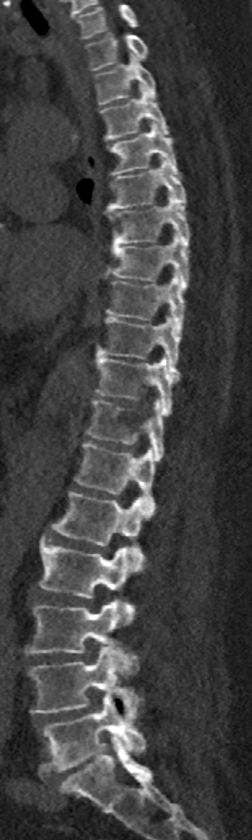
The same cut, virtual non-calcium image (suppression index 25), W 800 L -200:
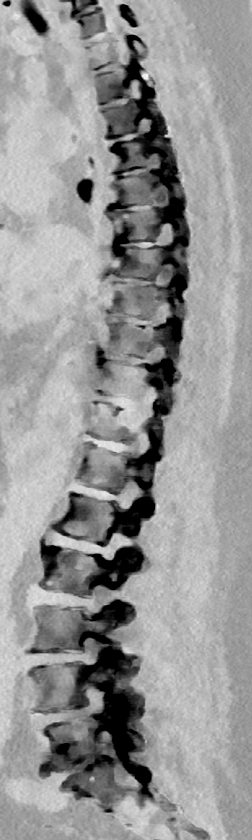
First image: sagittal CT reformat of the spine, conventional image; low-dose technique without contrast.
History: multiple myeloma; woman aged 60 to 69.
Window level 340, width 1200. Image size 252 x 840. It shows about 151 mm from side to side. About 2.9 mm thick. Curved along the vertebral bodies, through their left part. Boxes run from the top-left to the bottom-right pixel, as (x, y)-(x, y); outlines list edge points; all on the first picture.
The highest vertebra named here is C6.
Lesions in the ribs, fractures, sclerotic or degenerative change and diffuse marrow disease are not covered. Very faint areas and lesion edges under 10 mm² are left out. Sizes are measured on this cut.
Levels shown: C6 to L5.
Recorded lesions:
Osteolytic lesion, 11 mm, at (91, 47)-(103, 61). Osteolytic lesion, 12 mm, at (140, 252)-(155, 265). Osteolytic lesion, 8 mm, at (127, 368)-(136, 380). Osteolytic lesion, 23 mm, at (117, 403)-(151, 431). 9 mm osteolytic lesion, at (93, 472)-(106, 483). 12 mm osteolytic lesion, at (75, 557)-(91, 573).
Total: six osteolytic lesions. Largest: 23 mm.